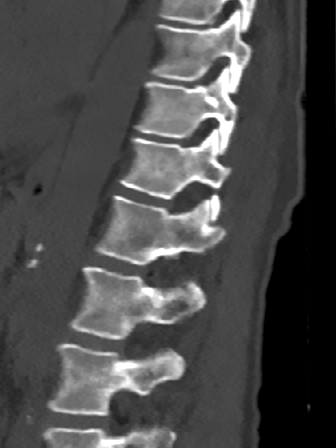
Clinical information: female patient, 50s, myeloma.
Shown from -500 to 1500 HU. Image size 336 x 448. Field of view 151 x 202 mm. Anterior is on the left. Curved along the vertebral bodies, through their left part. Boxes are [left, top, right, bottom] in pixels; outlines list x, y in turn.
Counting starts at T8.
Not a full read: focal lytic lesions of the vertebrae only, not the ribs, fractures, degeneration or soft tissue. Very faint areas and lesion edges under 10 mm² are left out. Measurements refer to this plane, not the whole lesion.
Sagittal CT reformat of the spine, 40 keV virtual monoenergetic image; low-dose, no contrast.
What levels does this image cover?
Vertebrae in view: T8 to L3.
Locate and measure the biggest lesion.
12 by 9 mm osteolytic lesion, at [130, 228, 152, 248].
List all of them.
- 12 by 9 mm osteolytic lesion, at [130, 228, 152, 248].
- 8 by 5 mm osteolytic lesion, at [177, 231, 193, 241].